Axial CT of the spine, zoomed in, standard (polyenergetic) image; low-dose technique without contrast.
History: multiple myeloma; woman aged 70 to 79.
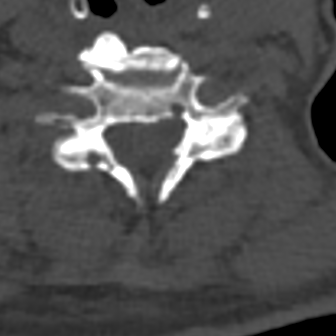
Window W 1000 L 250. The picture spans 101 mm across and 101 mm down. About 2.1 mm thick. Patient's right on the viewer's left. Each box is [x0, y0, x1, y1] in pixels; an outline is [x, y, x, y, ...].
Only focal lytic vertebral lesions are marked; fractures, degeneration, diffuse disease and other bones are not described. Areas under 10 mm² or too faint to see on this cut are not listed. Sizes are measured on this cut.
Cervical spine.
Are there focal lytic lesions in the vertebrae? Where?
No focal lytic lesion is marked on this image.